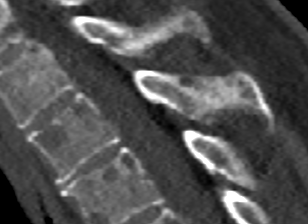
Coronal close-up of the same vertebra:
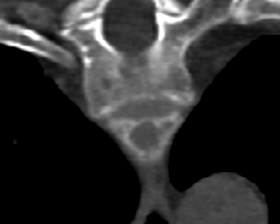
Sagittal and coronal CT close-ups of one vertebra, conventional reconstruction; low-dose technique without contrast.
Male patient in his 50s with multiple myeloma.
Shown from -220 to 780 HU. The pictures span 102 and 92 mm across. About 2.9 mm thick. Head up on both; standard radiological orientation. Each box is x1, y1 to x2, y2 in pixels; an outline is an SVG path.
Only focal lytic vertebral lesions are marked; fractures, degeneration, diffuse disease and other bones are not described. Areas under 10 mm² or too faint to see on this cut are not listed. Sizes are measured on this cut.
Region: thoracic spine.
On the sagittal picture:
- Focal osteolytic lesion, 7 by 3 mm, at x1=3 y1=22 x2=19 y2=35.
- Focal osteolytic lesion, 10 by 8 mm, outline M50 125H60L66 132V138L56 150L52 151L44 148L38 140V135Z.
- Focal osteolytic lesion, 5 by 4 mm, at x1=73 y1=104 x2=88 y2=116.
- Focal osteolytic lesion, partly visible, at x1=89 y1=213 x2=108 y2=223.
- Focal osteolytic lesion, 5 by 4 mm, at x1=103 y1=166 x2=116 y2=181.
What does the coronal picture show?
Focal osteolytic lesion, 7 by 4 mm, at x1=171 y1=70 x2=184 y2=90.
Focal osteolytic lesion, 10 by 8 mm, outline M147 122L160 130L158 140L153 146L140 149L130 135L134 127Z.
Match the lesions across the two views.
Sagittal x1=38 y1=125 x2=66 y2=151 matches coronal x1=130 y1=122 x2=160 y2=149.